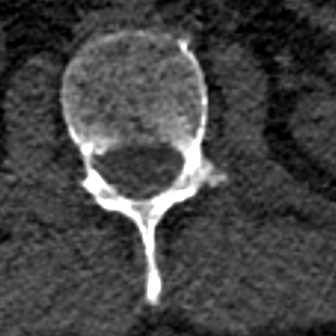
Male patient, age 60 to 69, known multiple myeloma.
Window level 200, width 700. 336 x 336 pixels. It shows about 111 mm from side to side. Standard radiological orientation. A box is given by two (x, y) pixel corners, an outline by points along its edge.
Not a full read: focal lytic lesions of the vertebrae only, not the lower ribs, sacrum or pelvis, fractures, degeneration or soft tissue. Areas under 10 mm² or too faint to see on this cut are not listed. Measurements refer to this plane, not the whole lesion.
Axial CT of the spine, zoomed in, conventional reconstruction; unenhanced low-dose dual-energy scan.
Lumbar spine.
Level: L2.
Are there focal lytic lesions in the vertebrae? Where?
8 mm osteolytic lesion, at (108, 40)-(130, 56). 6 mm osteolytic lesion, at (160, 45)-(176, 56).
In all, two osteolytic lesions on this image. The largest measures 8 mm.